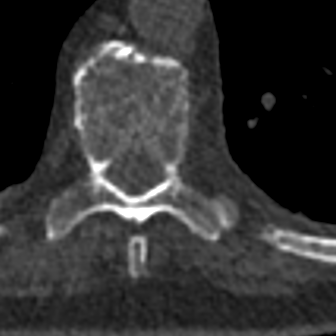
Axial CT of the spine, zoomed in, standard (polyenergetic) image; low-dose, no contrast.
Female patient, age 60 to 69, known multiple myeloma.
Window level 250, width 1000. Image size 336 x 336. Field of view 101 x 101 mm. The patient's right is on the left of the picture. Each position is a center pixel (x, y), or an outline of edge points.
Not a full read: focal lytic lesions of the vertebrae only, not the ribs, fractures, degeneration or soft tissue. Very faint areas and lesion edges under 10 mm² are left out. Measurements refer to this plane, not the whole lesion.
The slice lies in the thoracic spine.
The slice cuts parts of T8 and T9.
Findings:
[{"label": "lytic lesion", "size": "19 mm", "location": "outline (117, 63) (135, 66) (140, 71) (127, 95) (121, 99) (124, 104) (137, 106) (128, 114) (123, 125) (110, 121) (115, 105) (102, 103) (102, 95) (97, 84) (87, 78) (91, 71) (101, 76) (111, 75)"},
{"label": "lytic lesion", "size": "7 mm", "location": "center (167, 146)"}]